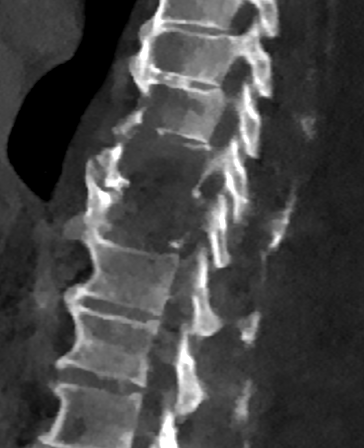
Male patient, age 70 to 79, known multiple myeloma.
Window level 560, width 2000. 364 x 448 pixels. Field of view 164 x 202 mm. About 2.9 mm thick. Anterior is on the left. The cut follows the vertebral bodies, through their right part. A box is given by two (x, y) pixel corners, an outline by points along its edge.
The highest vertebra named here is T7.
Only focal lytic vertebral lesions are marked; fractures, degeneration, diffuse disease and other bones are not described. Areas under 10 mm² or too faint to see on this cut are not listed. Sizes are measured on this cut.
Sagittal reconstruction of a spine CT, virtual monoenergetic reconstruction at 40 keV; unenhanced low-dose dual-energy scan.
Levels shown: T7 to L2.
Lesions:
Lytic lesion, 19 by 13 mm, at (153, 32)-(182, 72). Lytic lesion, 19 by 11 mm, at (142, 84)-(169, 123). 50 by 37 mm lytic lesion, outline (131, 139) (180, 144) (204, 156) (191, 200) (174, 215) (182, 228) (178, 238) (147, 236) (128, 227) (125, 212) (136, 213) (138, 208) (134, 202) (123, 201) (131, 182) (129, 170) (118, 167). Lytic lesion, 14 by 10 mm, at (61, 418)-(85, 443).
In all, four lytic lesions on this image. Largest: 50 by 37 mm.